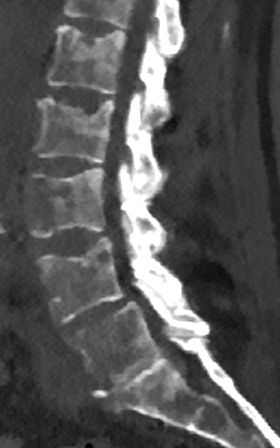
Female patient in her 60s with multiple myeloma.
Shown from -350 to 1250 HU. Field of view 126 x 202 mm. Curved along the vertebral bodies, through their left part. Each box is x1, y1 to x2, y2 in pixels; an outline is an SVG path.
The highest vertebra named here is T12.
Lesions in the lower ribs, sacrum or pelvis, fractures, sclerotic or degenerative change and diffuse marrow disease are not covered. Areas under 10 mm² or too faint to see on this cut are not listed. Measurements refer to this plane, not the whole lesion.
Spine CT, sagittal reformat, virtual monoenergetic reconstruction at 40 keV; non-contrast, dual-layer spectral CT.
The image shows T12 to L5.
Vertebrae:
T12: x1=64 y1=0 x2=185 y2=56; L1: x1=47 y1=26 x2=170 y2=127; L2: x1=34 y1=92 x2=161 y2=199; L3: x1=29 y1=165 x2=163 y2=249; L4: x1=38 y1=220 x2=185 y2=321; L5: x1=77 y1=284 x2=209 y2=382
Spine lesions on this image:
| Finding | Size | Location |
|---|---|---|
| focal lytic lesion | 7 mm | x1=80 y1=3 x2=95 y2=12 |
| focal lytic lesion | 12 mm | x1=52 y1=62 x2=74 y2=80 |
| focal lytic lesion | 23 mm | outline M39 178L44 179V183L40 185L39 188L45 192L48 190H59L66 186L70 187V192L65 197L56 194L50 198V204L52 206L51 219L54 223L46 229H43L45 222L36 211V197L34 195L36 192L34 190V184Z |
| focal lytic lesion | 6 mm | x1=97 y1=252 x2=109 y2=262 |
| focal lytic lesion | 8 mm | x1=119 y1=328 x2=131 y2=344 |